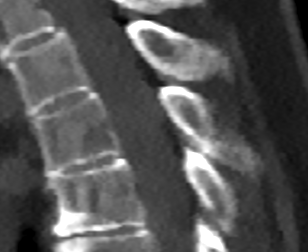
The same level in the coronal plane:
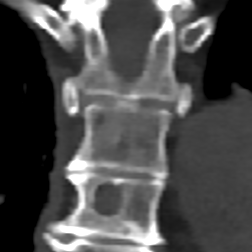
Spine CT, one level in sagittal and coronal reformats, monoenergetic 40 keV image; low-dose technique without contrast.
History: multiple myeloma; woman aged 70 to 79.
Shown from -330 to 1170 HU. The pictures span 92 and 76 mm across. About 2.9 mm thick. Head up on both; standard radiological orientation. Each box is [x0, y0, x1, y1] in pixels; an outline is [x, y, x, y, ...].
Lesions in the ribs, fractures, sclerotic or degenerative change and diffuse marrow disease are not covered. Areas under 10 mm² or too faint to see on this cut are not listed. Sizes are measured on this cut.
Thoracic spine.
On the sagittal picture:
| Label | Size on this cut | Position |
|---|---|---|
| osteolytic lesion | 8 mm | [83, 127, 108, 147] |
| osteolytic lesion | 8 mm | [90, 185, 99, 212] |
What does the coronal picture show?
| Finding | Size | Location |
|---|---|---|
| osteolytic lesion | 11 mm | outline [140, 137, 146, 138, 151, 147, 141, 148, 131, 142, 123, 155, 117, 152, 119, 142, 132, 141] |
| osteolytic lesion | 10 mm | in 2 parts (size of the first), [95, 184, 122, 214] and [129, 195, 145, 220] |
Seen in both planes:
Sagittal [83, 127, 108, 147] matches coronal [117, 137, 151, 155]; AP 8 mm, transverse 10 mm, craniocaudal 6 mm.